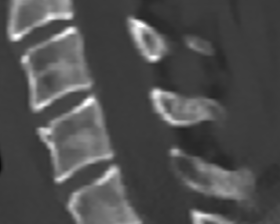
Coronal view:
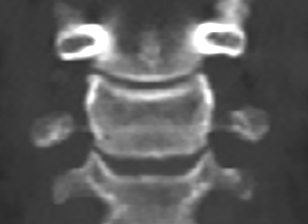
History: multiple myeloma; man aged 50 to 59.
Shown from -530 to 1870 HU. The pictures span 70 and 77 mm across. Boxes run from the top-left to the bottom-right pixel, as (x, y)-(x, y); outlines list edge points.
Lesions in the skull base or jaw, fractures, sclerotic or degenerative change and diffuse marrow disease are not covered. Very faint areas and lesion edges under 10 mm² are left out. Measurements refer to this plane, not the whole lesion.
Two enlarged CT reformats of a vertebra, sagittal then coronal, 40 keV virtual monoenergetic image; low-dose, no contrast.
Cervical spine.
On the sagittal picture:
No lytic lesion was outlined on this cut.
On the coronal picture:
No lytic lesion is recorded on this cut.